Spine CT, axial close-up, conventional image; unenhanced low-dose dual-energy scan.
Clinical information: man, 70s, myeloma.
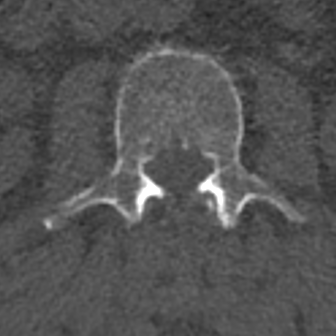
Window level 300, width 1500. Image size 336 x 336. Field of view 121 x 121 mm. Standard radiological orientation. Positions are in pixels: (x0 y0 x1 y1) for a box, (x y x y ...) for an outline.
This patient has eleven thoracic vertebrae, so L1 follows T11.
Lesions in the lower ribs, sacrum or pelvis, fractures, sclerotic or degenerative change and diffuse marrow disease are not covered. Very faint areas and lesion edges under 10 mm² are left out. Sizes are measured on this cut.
The slice lies in the lumbar spine.
This is L3.
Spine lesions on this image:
No lytic lesion was outlined on this cut.